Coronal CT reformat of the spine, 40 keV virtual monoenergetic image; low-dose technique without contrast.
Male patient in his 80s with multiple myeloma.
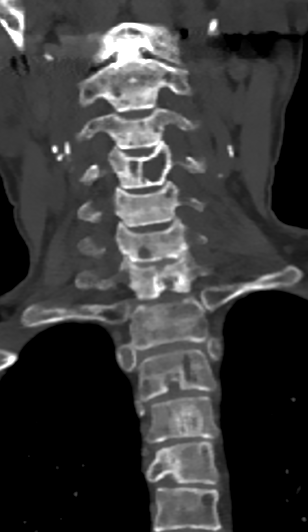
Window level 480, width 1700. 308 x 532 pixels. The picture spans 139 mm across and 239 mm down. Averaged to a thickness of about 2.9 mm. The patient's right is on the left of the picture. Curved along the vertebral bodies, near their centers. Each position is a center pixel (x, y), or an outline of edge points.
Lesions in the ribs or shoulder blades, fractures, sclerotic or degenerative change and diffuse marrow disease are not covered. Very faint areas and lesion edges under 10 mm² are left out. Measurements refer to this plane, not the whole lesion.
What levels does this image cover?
Levels shown: C1 to T5.
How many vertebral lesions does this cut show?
Eight osteolytic lesions.
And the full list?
Osteolytic lesion, 17 x 12 mm, outline (160, 153) (165, 157) (165, 164) (161, 171) (161, 176) (157, 180) (143, 180) (140, 176) (134, 176) (130, 169) (130, 161) (136, 161) (141, 164).
Osteolytic lesion, 6 x 5 mm, at center (144, 251).
Osteolytic lesion, 7 x 6 mm, at center (124, 277).
Osteolytic lesion, 6 x 4 mm, at center (167, 282).
Osteolytic lesion, 5 x 2 mm, at center (145, 385).
Osteolytic lesion, 12 x 5 mm, at center (189, 367).
Osteolytic lesion, 7 x 4 mm, at center (157, 469).
Osteolytic lesion, 10 x 6 mm, at center (207, 503).